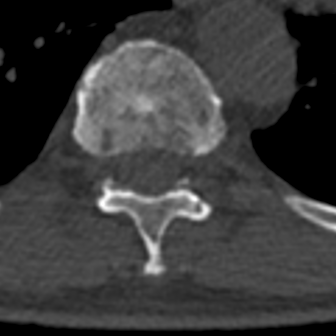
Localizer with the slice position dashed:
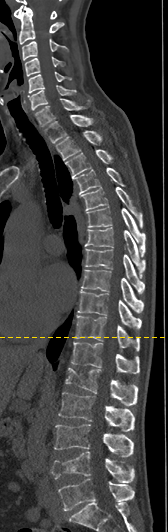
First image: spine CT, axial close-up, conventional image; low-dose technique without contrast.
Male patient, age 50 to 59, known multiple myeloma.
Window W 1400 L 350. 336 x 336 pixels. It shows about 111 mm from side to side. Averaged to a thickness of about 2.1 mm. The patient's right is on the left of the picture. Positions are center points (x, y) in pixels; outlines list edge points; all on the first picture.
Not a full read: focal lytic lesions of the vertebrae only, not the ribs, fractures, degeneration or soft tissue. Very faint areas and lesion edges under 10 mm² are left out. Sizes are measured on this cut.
Level: T11.
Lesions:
7 by 3 mm osteolytic lesion, at center (107, 139). Osteolytic lesion, 6 by 5 mm, at center (168, 109). 5 by 3 mm osteolytic lesion, at center (202, 116).
Total: three osteolytic lesions.